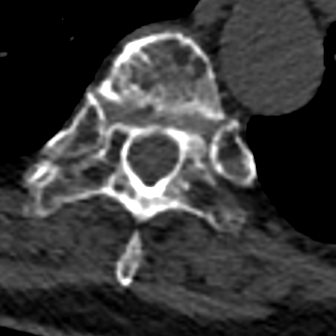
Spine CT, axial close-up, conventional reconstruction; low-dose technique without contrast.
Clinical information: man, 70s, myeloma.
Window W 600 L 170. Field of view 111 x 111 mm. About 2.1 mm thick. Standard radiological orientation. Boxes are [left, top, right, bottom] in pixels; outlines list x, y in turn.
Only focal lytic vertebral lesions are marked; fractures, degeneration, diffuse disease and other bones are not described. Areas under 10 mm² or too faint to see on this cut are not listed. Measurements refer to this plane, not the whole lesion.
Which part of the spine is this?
Thoracic spine.
The slice cuts parts of T6 and T7.
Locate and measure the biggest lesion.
Focal osteolytic lesion, 0.9 x 0.6 cm, seen as 2 separate areas, of which the first was measured, outline [172, 40, 175, 40, 180, 48, 190, 52, 190, 59, 184, 65, 177, 65, 174, 62, 174, 54, 169, 45] and [194, 59, 205, 77].
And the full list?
- Focal osteolytic lesion, 0.9 x 0.6 cm, seen as 2 separate areas, of which the first was measured, outline [172, 40, 175, 40, 180, 48, 190, 52, 190, 59, 184, 65, 177, 65, 174, 62, 174, 54, 169, 45] and [194, 59, 205, 77].
- Focal osteolytic lesion, 0.8 x 0.7 cm, outline [201, 185, 214, 192, 213, 204, 204, 207, 198, 207, 195, 204, 194, 196].